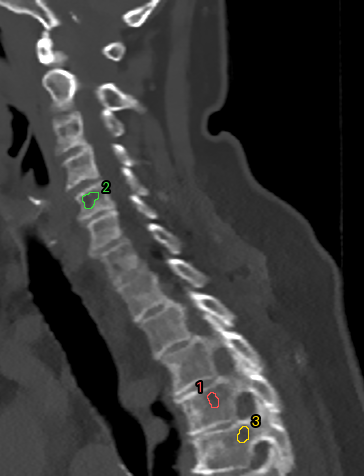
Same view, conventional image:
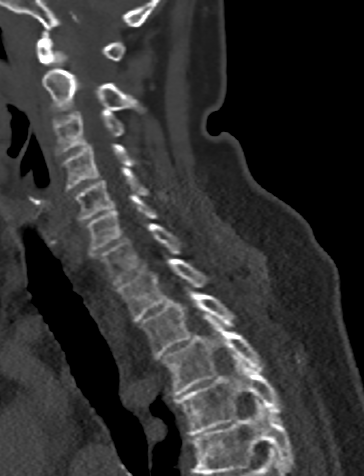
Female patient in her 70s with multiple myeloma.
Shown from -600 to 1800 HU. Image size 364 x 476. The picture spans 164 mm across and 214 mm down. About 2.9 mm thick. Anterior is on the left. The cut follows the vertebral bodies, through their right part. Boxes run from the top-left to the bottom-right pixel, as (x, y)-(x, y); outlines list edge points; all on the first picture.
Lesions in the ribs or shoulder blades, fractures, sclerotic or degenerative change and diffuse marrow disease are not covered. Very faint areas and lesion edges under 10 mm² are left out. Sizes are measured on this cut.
First image: sagittal reconstruction of a spine CT, 40 keV virtual monoenergetic image; low-dose, no contrast.
The image shows C1 to T6.
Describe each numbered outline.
1. 6 mm focal lytic lesion, at (208, 393)-(217, 406).
2. 8 mm focal lytic lesion, at (83, 193)-(97, 207).
3. 7 mm focal lytic lesion, at (238, 427)-(247, 441).